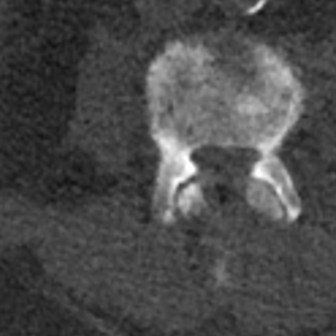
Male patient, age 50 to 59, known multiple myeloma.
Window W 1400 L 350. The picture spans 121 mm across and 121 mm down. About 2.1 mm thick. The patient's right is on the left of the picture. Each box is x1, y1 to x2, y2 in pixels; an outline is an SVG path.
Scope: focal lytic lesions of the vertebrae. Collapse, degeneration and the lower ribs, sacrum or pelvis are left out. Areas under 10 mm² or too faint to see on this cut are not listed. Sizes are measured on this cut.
Axial CT of the spine, zoomed in, conventional image; unenhanced low-dose dual-energy scan.
Lumbar spine.
Vertebra: x1=146 y1=40 x2=302 y2=223.
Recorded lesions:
No lytic lesion is recorded on this cut.